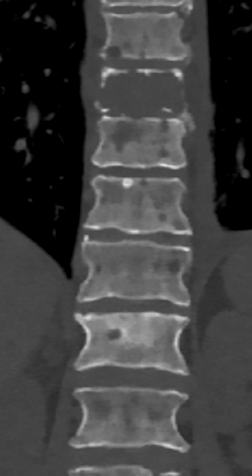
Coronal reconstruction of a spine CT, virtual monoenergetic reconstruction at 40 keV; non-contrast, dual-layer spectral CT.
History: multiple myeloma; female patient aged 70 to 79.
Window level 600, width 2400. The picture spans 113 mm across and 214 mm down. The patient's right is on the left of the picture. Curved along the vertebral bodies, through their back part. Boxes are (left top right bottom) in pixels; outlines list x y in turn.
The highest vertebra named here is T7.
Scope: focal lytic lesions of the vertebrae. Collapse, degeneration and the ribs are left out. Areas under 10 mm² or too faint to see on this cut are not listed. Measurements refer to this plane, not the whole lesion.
Levels shown: T7 to L3.
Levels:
T7: (101 0 183 6); T8: (100 12 187 60); T9: (95 68 187 113); T10: (93 116 186 168); T11: (84 175 192 234); T12: (78 237 192 305); L1: (73 313 187 373); L2: (69 388 189 451); L3: (69 466 179 475)
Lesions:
Focal lytic lesion, 7 x 5 mm, at (106 46 120 57). Focal lytic lesion, 4 x 3 mm, at (123 41 130 48). 37 x 19 mm focal lytic lesion, outline (129 68 146 76 169 71 179 83 176 94 183 102 181 110 174 113 167 107 158 106 156 98 141 93 125 95 120 105 104 104 107 97 104 88 108 78 126 74). 15 x 10 mm focal lytic lesion, outline (120 121 135 123 135 128 131 134 133 136 137 134 137 136 135 139 123 143 118 151 117 145 111 137 118 130). 4 x 3 mm focal lytic lesion, at (161 121 168 130). 6 x 4 mm focal lytic lesion, at (173 221 183 229). Focal lytic lesion, 6 x 6 mm, at (167 259 179 272). Focal lytic lesion, 6 x 5 mm, at (108 329 120 339).
Summary: eight focal lytic lesions. Largest: 37 x 19 mm.